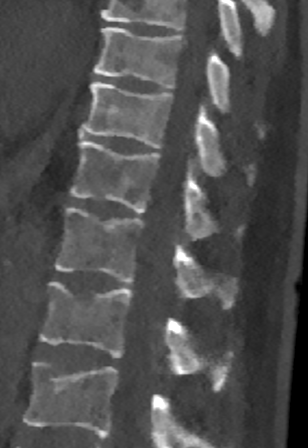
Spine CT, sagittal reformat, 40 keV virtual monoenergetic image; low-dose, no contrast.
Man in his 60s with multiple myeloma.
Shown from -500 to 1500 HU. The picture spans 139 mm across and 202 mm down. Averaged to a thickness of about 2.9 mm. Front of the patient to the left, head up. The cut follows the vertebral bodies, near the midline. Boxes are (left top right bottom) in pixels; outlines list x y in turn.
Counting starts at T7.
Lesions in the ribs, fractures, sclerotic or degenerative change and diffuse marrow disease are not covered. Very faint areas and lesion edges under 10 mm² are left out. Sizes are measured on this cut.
Vertebrae in view: T7 to L2.
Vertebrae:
T7: (244 0 272 31); T8: (101 0 241 55); T9: (93 29 228 110); T10: (80 83 224 175); T11: (71 142 213 237); T12: (56 209 235 307); L1: (40 283 228 389); L2: (23 362 213 447)
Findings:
- Focal osteolytic lesion, partly visible, at (119 0 141 11).
- Focal osteolytic lesion, 6 x 4 mm, at (114 61 126 71).
- Focal osteolytic lesion, 8 x 6 mm, at (125 189 141 201).